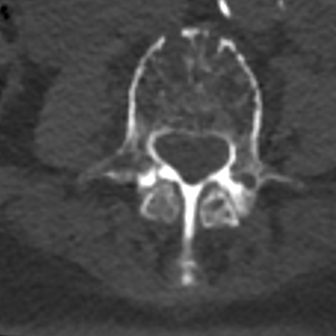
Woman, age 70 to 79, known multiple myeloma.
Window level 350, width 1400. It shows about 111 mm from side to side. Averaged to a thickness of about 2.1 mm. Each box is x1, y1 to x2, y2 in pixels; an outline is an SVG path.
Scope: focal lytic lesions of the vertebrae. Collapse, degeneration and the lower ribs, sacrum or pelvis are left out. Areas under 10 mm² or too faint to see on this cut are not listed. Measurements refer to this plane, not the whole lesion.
Spine CT, axial close-up, conventional reconstruction; non-contrast, dual-layer spectral CT.
Lumbar spine.
The slice cuts parts of L2 and L3.
Findings:
35 by 12 mm osteolytic lesion, in 5 parts (size of the first), outline M198 37H216L215 56L218 57L224 49H228L240 67L234 78L235 82L245 84L252 91L255 106L249 126L242 133H236L229 111L224 109L221 98L215 94V85L226 70H215L212 67L206 58L205 46L195 41Z, x1=159 y1=31 x2=193 y2=89, outline M147 61L154 64L155 70L153 74L146 76V82L151 86L160 79L166 85V88L160 89L155 96L157 112L151 121H147L138 112V97L141 93L138 82L147 69Z, x1=178 y1=111 x2=214 y2=127 and x1=192 y1=69 x2=205 y2=80.